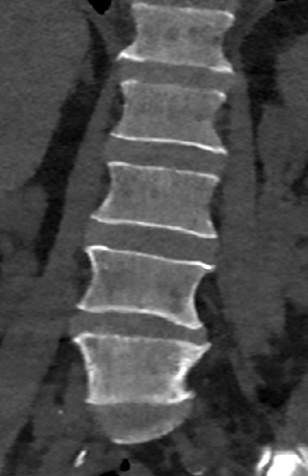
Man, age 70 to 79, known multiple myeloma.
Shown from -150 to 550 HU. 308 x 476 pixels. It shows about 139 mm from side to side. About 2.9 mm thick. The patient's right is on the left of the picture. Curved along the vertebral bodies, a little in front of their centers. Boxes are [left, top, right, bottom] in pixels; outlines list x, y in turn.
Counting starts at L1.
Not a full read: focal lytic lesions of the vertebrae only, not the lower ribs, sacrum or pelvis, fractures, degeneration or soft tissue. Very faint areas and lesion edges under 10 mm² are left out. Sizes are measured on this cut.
Coronal CT reformat of the spine, 80 keV virtual monoenergetic image; low-dose, no contrast.
Levels shown: L1 to L5.
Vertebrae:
L1: [119, 3, 234, 72]; L2: [112, 81, 225, 153]; L3: [92, 161, 218, 237]; L4: [77, 245, 214, 327]; L5: [73, 332, 208, 404]
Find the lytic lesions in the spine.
[{"label": "focal osteolytic lesion", "size": "7 x 6 mm", "location": "[165, 28, 177, 40]"},
{"label": "focal osteolytic lesion", "size": "16 x 6 mm", "location": "[187, 27, 221, 45]"},
{"label": "focal osteolytic lesion", "size": "13 x 11 mm", "location": "outline [124, 269, 125, 279, 120, 275, 119, 288, 113, 289, 112, 292, 109, 293, 107, 285, 102, 281, 102, 271, 123, 272]"},
{"label": "focal osteolytic lesion", "size": "5 x 3 mm", "location": "[87, 338, 95, 345]"}]